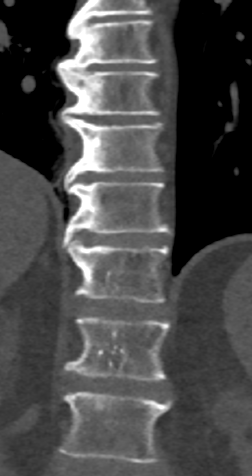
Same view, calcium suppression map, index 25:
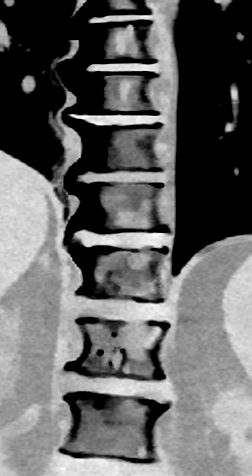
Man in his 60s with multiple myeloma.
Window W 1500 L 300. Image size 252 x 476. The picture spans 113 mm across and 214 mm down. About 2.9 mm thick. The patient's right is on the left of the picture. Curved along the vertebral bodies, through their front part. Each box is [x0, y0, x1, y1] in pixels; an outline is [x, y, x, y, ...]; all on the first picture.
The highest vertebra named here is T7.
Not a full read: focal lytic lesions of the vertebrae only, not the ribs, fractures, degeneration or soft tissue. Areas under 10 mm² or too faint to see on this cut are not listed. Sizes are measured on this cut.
First image: coronal CT reformat of the spine, conventional reconstruction; unenhanced low-dose dual-energy scan.
Vertebrae in view: T7 to L2.
Levels:
T7: [69, 0, 150, 27]; T8: [58, 20, 156, 69]; T9: [59, 70, 156, 114]; T10: [64, 118, 162, 181]; T11: [64, 182, 169, 243]; T12: [67, 242, 167, 303]; L1: [64, 318, 169, 380]; L2: [60, 392, 169, 463]
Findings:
14 by 10 mm focal lytic lesion, at [116, 25, 137, 54]. 12 by 8 mm focal lytic lesion, at [112, 83, 130, 106]. Focal lytic lesion, 9 by 6 mm, at [128, 254, 147, 268]. Focal lytic lesion, 9 by 6 mm, at [105, 353, 119, 368].
Total: four focal lytic lesions. The largest measures 14 by 10 mm.